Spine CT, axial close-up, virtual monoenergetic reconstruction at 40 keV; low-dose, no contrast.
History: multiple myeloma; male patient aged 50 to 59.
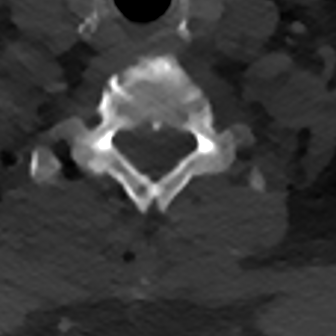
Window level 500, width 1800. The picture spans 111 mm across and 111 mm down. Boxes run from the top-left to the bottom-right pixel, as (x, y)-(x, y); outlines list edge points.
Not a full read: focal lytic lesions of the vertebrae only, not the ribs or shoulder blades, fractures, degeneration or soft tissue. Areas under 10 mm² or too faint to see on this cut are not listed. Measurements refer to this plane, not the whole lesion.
The slice lies in the cervical and thoracic spine.
The vertebra's cross-section is at (54, 78)-(253, 211).
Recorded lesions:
No lytic lesion is recorded on this cut.